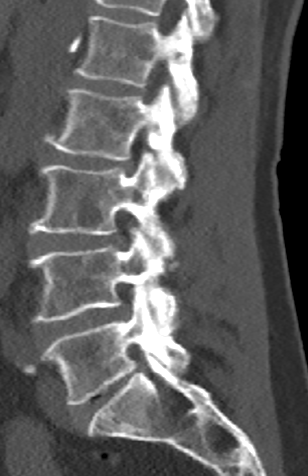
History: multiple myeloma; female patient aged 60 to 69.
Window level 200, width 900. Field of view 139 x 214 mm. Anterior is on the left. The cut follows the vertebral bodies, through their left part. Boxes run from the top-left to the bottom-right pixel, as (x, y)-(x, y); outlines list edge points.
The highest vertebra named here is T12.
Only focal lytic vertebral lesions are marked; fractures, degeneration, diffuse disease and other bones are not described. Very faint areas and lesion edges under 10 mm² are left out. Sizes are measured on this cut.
Sagittal CT reformat of the spine, monoenergetic 80 keV image; low-dose, no contrast.
The image shows T12 to L5.
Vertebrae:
T12: (95, 0)-(215, 39)
L1: (77, 16)-(198, 119)
L2: (45, 86)-(185, 187)
L3: (30, 152)-(174, 255)
L4: (30, 227)-(176, 335)
L5: (43, 287)-(189, 403)
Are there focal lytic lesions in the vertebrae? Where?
10 mm lytic lesion, at (56, 171)-(74, 186). 18 mm lytic lesion, at (77, 187)-(100, 227). Lytic lesion, 6 mm, at (49, 304)-(56, 315). 7 mm lytic lesion, at (78, 279)-(92, 287). 11 mm lytic lesion, at (80, 343)-(98, 366).
Summary: five lytic lesions. The largest measures 18 mm.